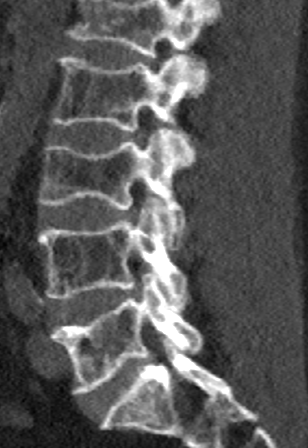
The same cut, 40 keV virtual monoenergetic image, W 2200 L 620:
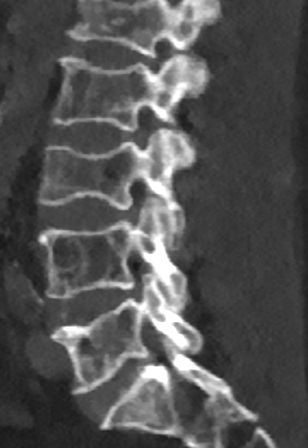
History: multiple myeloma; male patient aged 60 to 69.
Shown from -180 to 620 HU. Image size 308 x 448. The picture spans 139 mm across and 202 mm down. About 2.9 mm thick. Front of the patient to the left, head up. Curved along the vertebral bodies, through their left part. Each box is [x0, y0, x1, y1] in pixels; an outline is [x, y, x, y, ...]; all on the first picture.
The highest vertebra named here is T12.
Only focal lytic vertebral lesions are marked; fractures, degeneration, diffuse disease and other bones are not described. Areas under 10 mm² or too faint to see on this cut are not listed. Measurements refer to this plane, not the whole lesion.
Top picture: sagittal CT reformat of the spine, 80 keV virtual monoenergetic image; non-contrast, dual-layer spectral CT.
Vertebrae in view: T12 to L5.
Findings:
| Label | Size on this cut | Position |
|---|---|---|
| focal osteolytic lesion | 22 by 11 mm | seen as 2 separate areas, of which the first was measured, outline [143, 10, 145, 11, 144, 29, 138, 27, 133, 28, 129, 37, 102, 34, 110, 32, 114, 26, 123, 24, 126, 21, 126, 18, 122, 16, 123, 13, 130, 12, 138, 15] and [105, 10, 116, 20] |
| focal osteolytic lesion | 27 by 12 mm | seen as 3 separate areas, of which the first was measured, outline [132, 72, 138, 74, 140, 78, 139, 85, 145, 89, 143, 94, 138, 97, 131, 94, 123, 95, 118, 101, 103, 96, 99, 106, 99, 113, 93, 113, 91, 110, 96, 106, 93, 100, 98, 98, 109, 83, 116, 92, 120, 90, 121, 82, 125, 89], outline [80, 70, 83, 70, 89, 76, 89, 83, 84, 91, 82, 102, 78, 104, 80, 112, 64, 117, 64, 109, 71, 107, 74, 99, 74, 93, 70, 83] and [118, 114, 128, 121] |
| focal osteolytic lesion | 33 by 17 mm | outline [120, 153, 128, 153, 130, 160, 125, 172, 119, 175, 119, 183, 110, 193, 105, 193, 100, 189, 70, 184, 70, 178, 62, 169, 58, 168, 61, 164, 68, 164, 75, 173, 81, 160, 90, 162, 93, 164, 91, 176, 95, 184, 99, 185, 105, 179, 103, 164] |
| focal osteolytic lesion | 24 by 16 mm | seen as 4 separate areas, of which the first was measured, [80, 236, 121, 281], [53, 237, 79, 268], [113, 230, 123, 242] and [62, 272, 73, 278] |
| focal osteolytic lesion | 17 by 7 mm | outline [82, 338, 88, 338, 91, 345, 97, 350, 97, 355, 102, 359, 101, 369, 96, 368, 92, 356, 79, 352, 79, 342] |
| focal osteolytic lesion | 9 by 6 mm | [118, 310, 130, 330] |